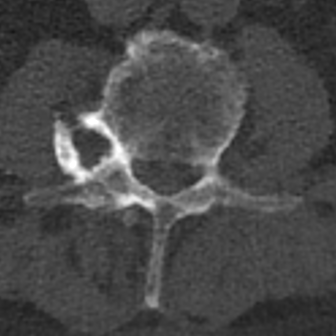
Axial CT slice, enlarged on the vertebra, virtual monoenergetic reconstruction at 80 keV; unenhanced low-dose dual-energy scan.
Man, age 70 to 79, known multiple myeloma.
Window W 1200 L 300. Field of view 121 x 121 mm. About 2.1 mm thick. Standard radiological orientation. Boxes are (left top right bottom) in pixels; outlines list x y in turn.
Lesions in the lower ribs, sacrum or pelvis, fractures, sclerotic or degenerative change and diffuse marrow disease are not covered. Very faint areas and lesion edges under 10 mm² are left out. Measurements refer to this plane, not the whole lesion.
Region: lumbar spine.
The slice passes through L3.
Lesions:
| Finding | Size | Location |
|---|---|---|
| lytic lesion | 15 mm | (118 77 141 114) |
| lytic lesion | 6 mm | (161 204 171 221) |